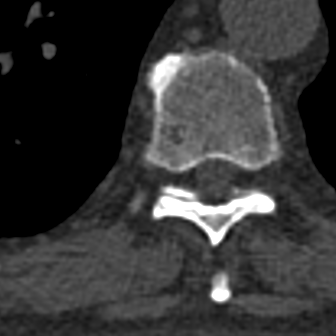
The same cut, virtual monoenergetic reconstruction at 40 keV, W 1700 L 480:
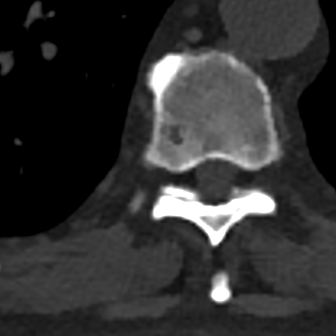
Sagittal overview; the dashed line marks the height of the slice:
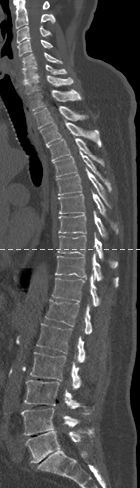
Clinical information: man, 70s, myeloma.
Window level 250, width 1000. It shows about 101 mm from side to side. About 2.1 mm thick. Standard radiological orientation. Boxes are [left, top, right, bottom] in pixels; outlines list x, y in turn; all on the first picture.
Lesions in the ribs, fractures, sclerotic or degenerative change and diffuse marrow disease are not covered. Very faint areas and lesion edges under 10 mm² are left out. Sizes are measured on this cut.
First image: transverse CT image centered on the spine, conventional image; unenhanced low-dose dual-energy scan.
The slice cuts parts of T8 and T9.
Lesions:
| Label | Size on this cut | Position |
|---|---|---|
| osteolytic lesion | 0.6 x 0.4 cm | [170, 125, 182, 143] |